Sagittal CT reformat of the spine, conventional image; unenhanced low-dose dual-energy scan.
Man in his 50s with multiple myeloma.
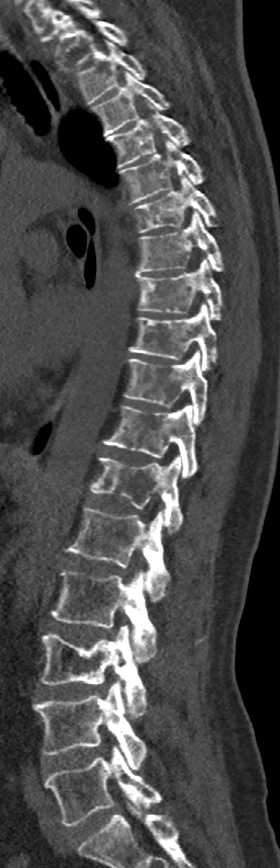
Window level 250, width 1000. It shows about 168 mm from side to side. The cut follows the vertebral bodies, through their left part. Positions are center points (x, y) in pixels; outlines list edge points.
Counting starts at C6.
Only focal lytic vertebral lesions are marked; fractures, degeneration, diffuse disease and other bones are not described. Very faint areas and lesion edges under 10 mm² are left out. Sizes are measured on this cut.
The image shows C6 to L5.
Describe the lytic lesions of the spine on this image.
[{"label": "focal lytic lesion", "size": "32 x 17 mm", "location": "in 6 parts (size of the first), outline (77, 46) (87, 46) (89, 49) (74, 64) (77, 71) (74, 73) (74, 75) (77, 79) (79, 88) (82, 91) (82, 95) (84, 97) (83, 99) (79, 98) (78, 90) (68, 78) (68, 76) (60, 71) (67, 72) (69, 70) (64, 65) (67, 59) (65, 53) (69, 53) (71, 49), outline (65, 40) (73, 40) (64, 48) (62, 48) (59, 44) (56, 44) (54, 50) (52, 51) (53, 58) (55, 59) (54, 62) (58, 66) (57, 70) (51, 62) (50, 58) (42, 50) (41, 44) (47, 41) (58, 41) (62, 44), center (41, 20), center (103, 69), center (87, 63) and center (81, 23)", "density": "about 20 HU inside"},
{"label": "focal lytic lesion", "size": "5 x 3 mm", "location": "center (124, 100)"},
{"label": "focal lytic lesion", "size": "11 x 7 mm", "location": "center (131, 146)", "density": "about 150 HU inside"},
{"label": "focal lytic lesion", "size": "7 x 5 mm", "location": "in 2 parts (size of the first), center (159, 168) and center (145, 169)"},
{"label": "focal lytic lesion", "size": "10 x 3 mm", "location": "in 2 parts (size of the first), center (168, 220) and center (154, 209)"},
{"label": "focal lytic lesion", "size": "18 x 14 mm", "location": "center (157, 334)", "density": "about 70 HU inside"},
{"label": "focal lytic lesion", "size": "7 x 4 mm", "location": "center (210, 342)"},
{"label": "focal lytic lesion", "size": "24 x 19 mm", "location": "outline (162, 366) (169, 366) (172, 369) (172, 371) (168, 375) (168, 378) (171, 381) (181, 382) (179, 386) (180, 390) (178, 393) (172, 400) (169, 400) (166, 403) (166, 394) (164, 392) (163, 385) (160, 385) (156, 391) (149, 392) (148, 397) (145, 397) (143, 395) (145, 391) (148, 391) (153, 385) (156, 384) (158, 378) (156, 369) (161, 368)", "density": "about 70 HU inside"},
{"label": "focal lytic lesion", "size": "7 x 5 mm", "location": "center (147, 377)"},
{"label": "focal lytic lesion", "size": "6 x 3 mm", "location": "center (128, 443)"},
{"label": "focal lytic lesion", "size": "16 x 12 mm", "location": "center (151, 422)", "density": "about 40 HU inside"},
{"label": "focal lytic lesion", "size": "6 x 5 mm", "location": "center (107, 483)"},
{"label": "focal lytic lesion", "size": "24 x 20 mm", "location": "outline (125, 468) (129, 468) (127, 472) (128, 474) (134, 474) (137, 470) (145, 471) (154, 483) (151, 487) (152, 490) (147, 491) (137, 502) (135, 502) (127, 492) (115, 491) (120, 482) (120, 471)", "density": "about 40 HU inside"},
{"label": "focal lytic lesion", "size": "11 x 6 mm", "location": "center (122, 537)", "density": "about 10 HU inside"},
{"label": "focal lytic lesion", "size": "26 x 16 mm", "location": "outline (65, 645) (71, 648) (81, 658) (86, 660) (89, 660) (100, 653) (102, 658) (98, 662) (97, 669) (82, 671) (78, 674) (70, 671) (62, 671) (60, 657) (62, 654) (62, 649) (65, 647)", "density": "about 0 HU inside"}]